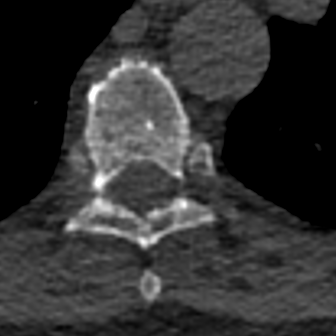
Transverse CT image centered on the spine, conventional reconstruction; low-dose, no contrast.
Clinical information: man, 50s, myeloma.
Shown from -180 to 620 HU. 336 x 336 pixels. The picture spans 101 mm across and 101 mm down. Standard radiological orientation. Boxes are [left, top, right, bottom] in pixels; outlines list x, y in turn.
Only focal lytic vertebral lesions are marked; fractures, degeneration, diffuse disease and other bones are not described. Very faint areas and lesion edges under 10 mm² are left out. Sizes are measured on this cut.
The slice lies in the thoracic spine.
The slice cuts parts of T5 and T6.
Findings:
No lytic lesion is recorded on this cut.